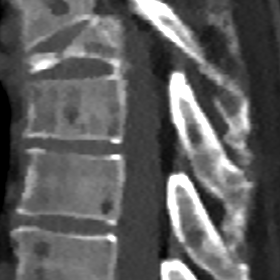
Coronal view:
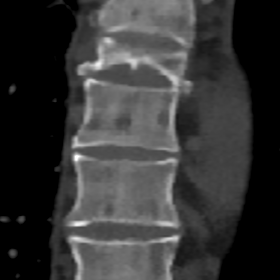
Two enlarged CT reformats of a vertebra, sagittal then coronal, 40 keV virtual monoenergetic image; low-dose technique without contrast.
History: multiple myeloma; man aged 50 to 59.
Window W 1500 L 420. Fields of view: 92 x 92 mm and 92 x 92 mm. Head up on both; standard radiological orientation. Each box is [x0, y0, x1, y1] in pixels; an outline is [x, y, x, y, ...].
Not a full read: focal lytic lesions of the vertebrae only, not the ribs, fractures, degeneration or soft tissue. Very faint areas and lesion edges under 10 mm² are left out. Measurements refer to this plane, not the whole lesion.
The pictures show the thoracic spine.
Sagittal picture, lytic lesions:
Partly visible focal osteolytic lesion, at [46, 0, 68, 15]. Focal osteolytic lesion, 6 mm, at [88, 44, 104, 53]. Focal osteolytic lesion, 10 mm, at [62, 92, 80, 122]. Focal osteolytic lesion, 5 mm, at [102, 199, 113, 213]. Focal osteolytic lesion, 6 mm, at [34, 242, 48, 255].
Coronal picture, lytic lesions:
Focal osteolytic lesion, 5 mm, at [87, 118, 99, 129]. 12 mm focal osteolytic lesion, at [115, 94, 138, 129]. Focal osteolytic lesion, 6 mm, at [158, 109, 168, 125]. 4 mm focal osteolytic lesion, at [104, 205, 112, 217]. Focal osteolytic lesion, 9 mm, at [149, 243, 163, 269].
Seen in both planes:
Sagittal [62, 92, 80, 122] matches coronal [115, 94, 138, 129]; AP 6 mm, transverse 8 mm, craniocaudal 12 mm.